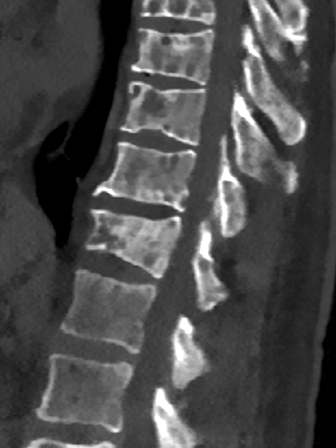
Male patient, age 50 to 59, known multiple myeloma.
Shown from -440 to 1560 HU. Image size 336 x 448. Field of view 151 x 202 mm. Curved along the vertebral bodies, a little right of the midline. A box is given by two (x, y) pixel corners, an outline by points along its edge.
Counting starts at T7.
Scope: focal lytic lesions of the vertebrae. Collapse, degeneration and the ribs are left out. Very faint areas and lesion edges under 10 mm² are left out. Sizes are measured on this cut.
Sagittal reconstruction of a spine CT, monoenergetic 40 keV image; unenhanced low-dose dual-energy scan.
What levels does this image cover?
The image shows T7 to L3.
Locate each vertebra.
T7: (276, 0)-(306, 42); T8: (142, 0)-(306, 67); T9: (131, 26)-(304, 144); T10: (121, 82)-(295, 191); T11: (95, 140)-(245, 236); T12: (86, 209)-(226, 310); L1: (62, 270)-(204, 387); L2: (36, 354)-(197, 447); L3: (26, 438)-(114, 447)
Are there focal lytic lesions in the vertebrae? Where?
Focal osteolytic lesion, partly visible, seen as 3 separate areas, (170, 0)-(185, 13), (147, 0)-(161, 13) and (191, 5)-(207, 15).
Focal osteolytic lesion, 10 by 6 mm, seen as 3 separate areas, of which the first was measured, (151, 49)-(163, 69), (166, 65)-(176, 72) and (186, 65)-(193, 76).
Focal osteolytic lesion, 4 by 3 mm, at (162, 37)-(169, 44).
Focal osteolytic lesion, 5 by 2 mm, at (134, 86)-(139, 96).
Focal osteolytic lesion, 13 by 10 mm, at (142, 91)-(163, 116).
Focal osteolytic lesion, 10 by 8 mm, seen as 2 separate areas, of which the first was measured, (158, 155)-(178, 172) and (126, 157)-(145, 182).
Focal osteolytic lesion, 5 by 3 mm, at (180, 197)-(190, 205).
Focal osteolytic lesion, 16 by 11 mm, outline (102, 219) (106, 224) (107, 232) (124, 243) (123, 248) (108, 248) (104, 242) (91, 242) (93, 237) (99, 234) (99, 228) (103, 224).
Focal osteolytic lesion, 6 by 5 mm, at (144, 255)-(154, 265).
Focal osteolytic lesion, 6 by 3 mm, at (69, 365)-(81, 372).